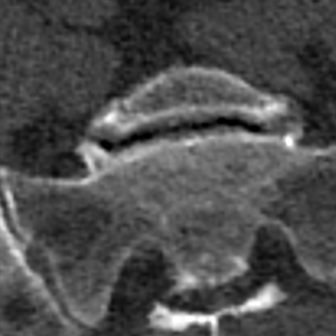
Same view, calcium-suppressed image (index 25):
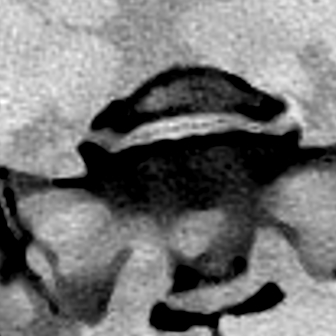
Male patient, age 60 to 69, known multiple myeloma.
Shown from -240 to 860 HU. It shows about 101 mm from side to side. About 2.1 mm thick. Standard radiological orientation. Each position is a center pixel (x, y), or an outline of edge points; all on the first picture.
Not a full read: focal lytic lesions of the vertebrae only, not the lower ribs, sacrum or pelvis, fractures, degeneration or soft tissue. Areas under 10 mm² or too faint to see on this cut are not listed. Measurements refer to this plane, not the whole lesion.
Top picture: spine CT, axial close-up, standard (polyenergetic) image; unenhanced low-dose dual-energy scan.
Region: lumbar spine.
Spine lesions on this image:
No focal lytic lesion is marked on this image.